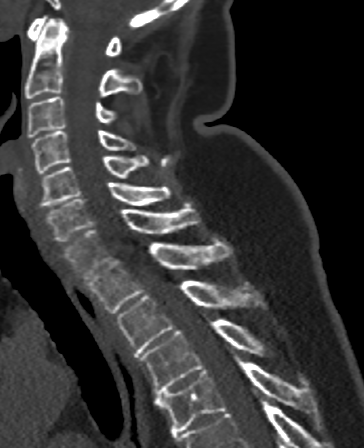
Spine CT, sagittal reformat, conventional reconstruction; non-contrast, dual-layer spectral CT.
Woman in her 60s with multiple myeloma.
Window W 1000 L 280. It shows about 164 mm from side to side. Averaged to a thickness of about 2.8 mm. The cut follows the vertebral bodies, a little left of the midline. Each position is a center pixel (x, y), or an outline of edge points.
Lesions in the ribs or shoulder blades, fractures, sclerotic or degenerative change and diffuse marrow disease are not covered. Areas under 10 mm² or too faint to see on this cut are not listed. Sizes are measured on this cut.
Levels shown: C1 to T5.
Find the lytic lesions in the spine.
[{"label": "focal osteolytic lesion", "size": "8 by 6 mm", "location": "center (42, 65)"},
{"label": "focal osteolytic lesion", "size": "6 by 2 mm", "location": "center (42, 157)"},
{"label": "focal osteolytic lesion", "size": "6 by 4 mm", "location": "center (54, 193)"},
{"label": "focal osteolytic lesion", "size": "5 by 3 mm", "location": "center (128, 327)"},
{"label": "focal osteolytic lesion", "size": "12 by 8 mm", "location": "center (180, 409)"}]